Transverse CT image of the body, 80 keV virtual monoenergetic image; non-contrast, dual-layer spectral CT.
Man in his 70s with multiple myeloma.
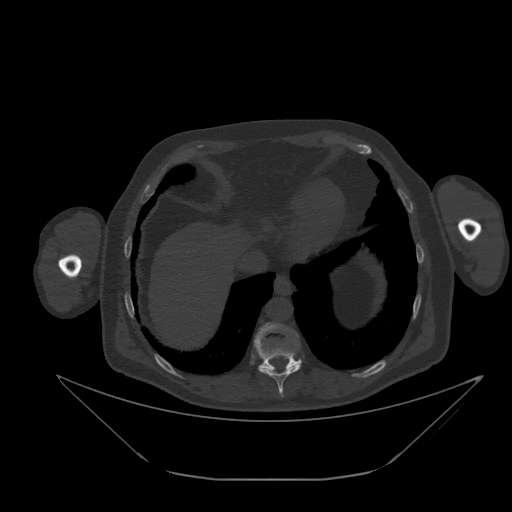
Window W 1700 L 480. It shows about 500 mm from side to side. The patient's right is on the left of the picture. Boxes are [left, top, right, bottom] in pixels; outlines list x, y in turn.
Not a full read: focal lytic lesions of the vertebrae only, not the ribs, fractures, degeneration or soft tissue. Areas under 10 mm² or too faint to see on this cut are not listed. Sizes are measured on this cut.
Thoracic spine.
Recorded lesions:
No focal lytic lesion is marked on this image.